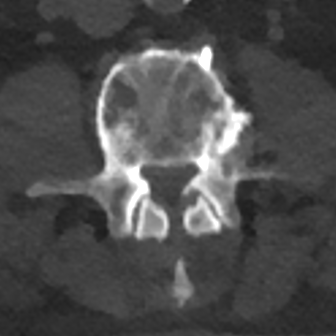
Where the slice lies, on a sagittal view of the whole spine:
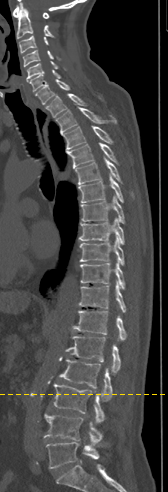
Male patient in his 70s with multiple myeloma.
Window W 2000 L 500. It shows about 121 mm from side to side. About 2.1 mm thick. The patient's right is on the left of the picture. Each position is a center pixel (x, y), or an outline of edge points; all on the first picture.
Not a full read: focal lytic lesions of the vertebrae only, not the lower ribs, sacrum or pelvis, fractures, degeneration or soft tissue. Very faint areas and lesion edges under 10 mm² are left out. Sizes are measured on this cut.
Top picture: axial CT slice, enlarged on the vertebra, virtual monoenergetic reconstruction at 40 keV; low-dose technique without contrast.
The slice cuts parts of L2 and L3.
Recorded lesions:
[{"label": "focal lytic lesion", "size": "18 mm", "location": "outline (113, 78) (117, 78) (136, 92) (136, 102) (132, 106) (118, 107) (117, 118) (106, 125) (104, 115) (105, 113) (112, 113) (107, 106) (115, 92)"},
{"label": "focal lytic lesion", "size": "10 mm", "location": "center (119, 199)"},
{"label": "focal lytic lesion", "size": "10 mm", "location": "outline (201, 88) (206, 91) (212, 102) (219, 103) (216, 109) (208, 106) (203, 110) (200, 109) (192, 95)"}]